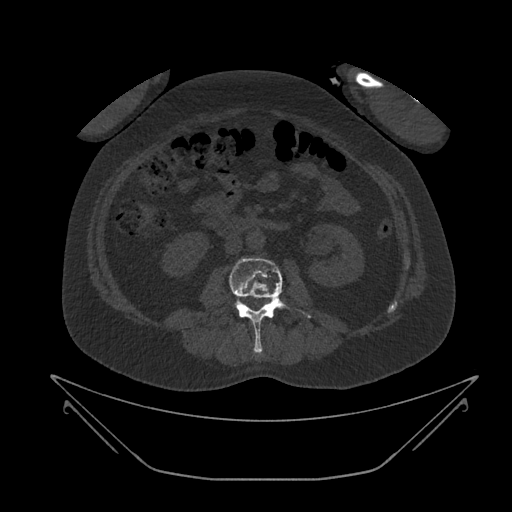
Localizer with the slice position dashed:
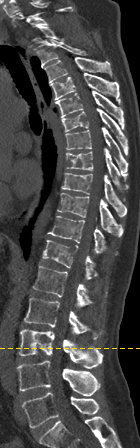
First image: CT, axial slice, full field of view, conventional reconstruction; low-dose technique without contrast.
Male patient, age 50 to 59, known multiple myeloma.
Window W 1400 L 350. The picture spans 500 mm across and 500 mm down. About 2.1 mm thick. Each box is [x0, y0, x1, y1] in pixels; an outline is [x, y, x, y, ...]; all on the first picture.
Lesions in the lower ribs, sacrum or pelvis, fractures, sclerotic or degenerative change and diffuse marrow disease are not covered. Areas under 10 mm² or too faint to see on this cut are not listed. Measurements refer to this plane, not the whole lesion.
Level: L3.
The vertebra's cross-section is at [229, 258, 310, 352].
Findings:
- Lytic lesion, 33 mm, outline [268, 271, 276, 273, 278, 277, 278, 281, 274, 283, 275, 287, 272, 289, 271, 293, 269, 292, 269, 288, 266, 283, 261, 283, 257, 280, 254, 280, 250, 289, 248, 289, 248, 282, 252, 280, 256, 276, 256, 274, 260, 273, 262, 277, 267, 278, 271, 276, 270, 274, 267, 274].
- Lytic lesion, 7 mm, at [255, 289, 261, 293].